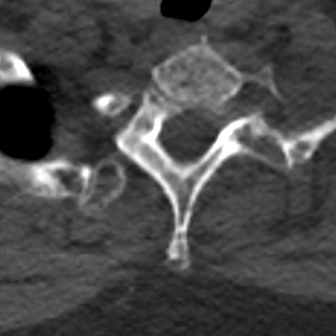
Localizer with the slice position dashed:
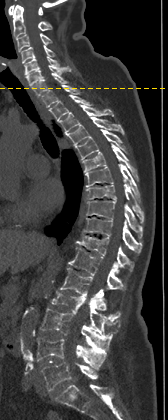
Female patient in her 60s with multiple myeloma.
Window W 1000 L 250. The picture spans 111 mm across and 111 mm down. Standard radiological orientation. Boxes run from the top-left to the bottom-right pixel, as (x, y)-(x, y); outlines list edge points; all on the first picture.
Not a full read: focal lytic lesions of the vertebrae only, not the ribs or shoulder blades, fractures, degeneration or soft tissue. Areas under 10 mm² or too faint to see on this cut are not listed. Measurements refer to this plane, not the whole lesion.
First image: transverse CT image centered on the spine, conventional image; unenhanced low-dose dual-energy scan.
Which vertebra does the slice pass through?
Levels in the slice: C7, T1 and T2.
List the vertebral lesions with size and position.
No lytic lesion is recorded on this cut.